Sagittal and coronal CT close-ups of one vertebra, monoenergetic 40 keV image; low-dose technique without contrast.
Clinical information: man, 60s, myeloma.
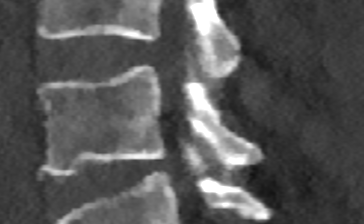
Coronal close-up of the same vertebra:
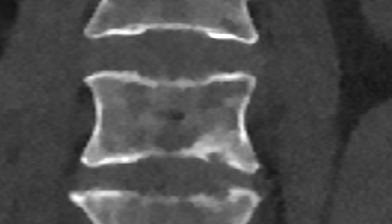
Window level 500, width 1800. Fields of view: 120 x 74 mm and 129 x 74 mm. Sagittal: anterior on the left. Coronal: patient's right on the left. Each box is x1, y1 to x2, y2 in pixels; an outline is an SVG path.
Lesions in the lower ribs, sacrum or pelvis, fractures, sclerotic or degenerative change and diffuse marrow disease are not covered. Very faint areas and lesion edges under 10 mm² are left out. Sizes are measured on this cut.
Lumbar spine.
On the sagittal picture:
Focal lytic lesion, 6 by 4 mm, at x1=85 y1=8 x2=98 y2=22.
Focal lytic lesion, 11 by 8 mm, at x1=92 y1=88 x2=122 y2=111.
Focal lytic lesion, 8 by 3 mm, at x1=119 y1=197 x2=141 y2=207.
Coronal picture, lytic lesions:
Focal lytic lesion, 10 by 8 mm, at x1=125 y1=87 x2=150 y2=110.
Focal lytic lesion, 16 by 9 mm, at x1=153 y1=125 x2=199 y2=151.
Focal lytic lesion, 18 by 8 mm, at x1=197 y1=78 x2=246 y2=106.
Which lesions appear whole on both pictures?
Sagittal x1=92 y1=88 x2=122 y2=111 matches coronal x1=125 y1=87 x2=150 y2=110; AP 10 mm, transverse 8 mm, craniocaudal 8 mm.